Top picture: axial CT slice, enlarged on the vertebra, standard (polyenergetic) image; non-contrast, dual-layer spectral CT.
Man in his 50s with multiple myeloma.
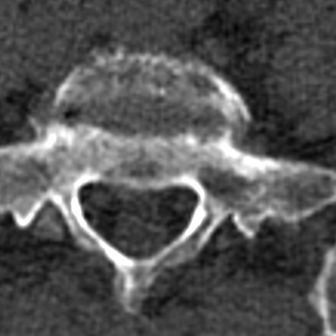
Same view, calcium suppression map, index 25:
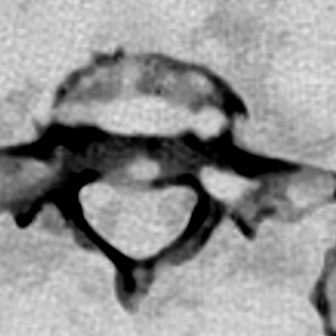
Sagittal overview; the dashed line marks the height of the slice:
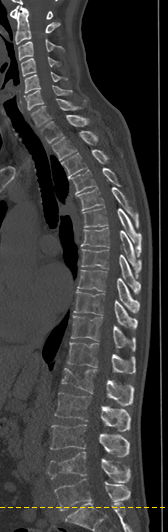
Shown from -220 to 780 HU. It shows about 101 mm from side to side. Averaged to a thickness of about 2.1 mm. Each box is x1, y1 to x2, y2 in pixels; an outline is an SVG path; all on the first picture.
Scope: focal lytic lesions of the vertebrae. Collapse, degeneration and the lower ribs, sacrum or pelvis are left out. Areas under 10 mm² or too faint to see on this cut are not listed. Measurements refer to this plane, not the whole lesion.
The slice passes through L5.
L5 lies at x1=44 y1=50 x2=246 y2=234.
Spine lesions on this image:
0.7 x 0.4 cm focal osteolytic lesion, at x1=189 y1=75 x2=209 y2=88.
Summary: one focal osteolytic lesion.